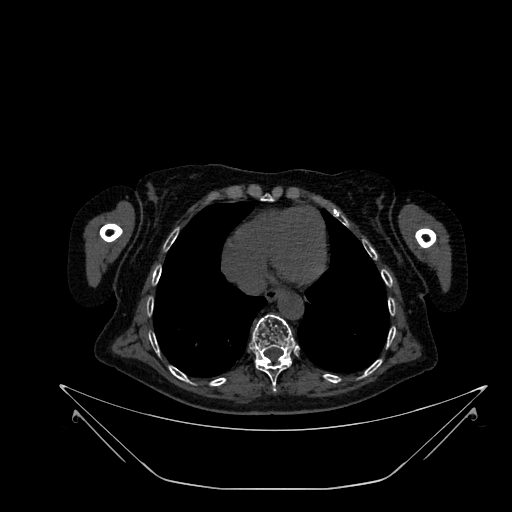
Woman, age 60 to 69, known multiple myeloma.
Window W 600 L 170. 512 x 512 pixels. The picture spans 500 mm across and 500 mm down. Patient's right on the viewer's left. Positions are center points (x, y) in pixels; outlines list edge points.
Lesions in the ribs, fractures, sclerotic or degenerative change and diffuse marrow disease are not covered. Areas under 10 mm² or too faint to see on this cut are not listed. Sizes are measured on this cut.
Axial CT slice of the trunk, standard (polyenergetic) image; unenhanced low-dose dual-energy scan.
Region: thoracic spine.
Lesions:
Osteolytic lesion, 1.9 x 1.0 cm, seen as 4 separate areas, of which the first was measured, center (265, 335), center (277, 322), center (268, 324) and center (284, 332).
Summary: one osteolytic lesion.